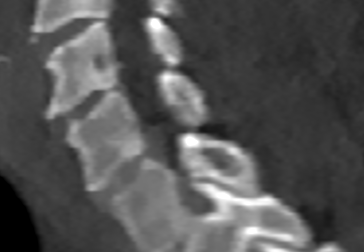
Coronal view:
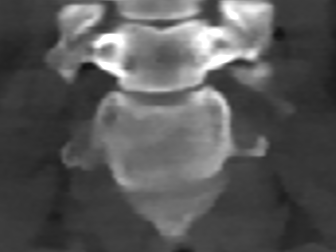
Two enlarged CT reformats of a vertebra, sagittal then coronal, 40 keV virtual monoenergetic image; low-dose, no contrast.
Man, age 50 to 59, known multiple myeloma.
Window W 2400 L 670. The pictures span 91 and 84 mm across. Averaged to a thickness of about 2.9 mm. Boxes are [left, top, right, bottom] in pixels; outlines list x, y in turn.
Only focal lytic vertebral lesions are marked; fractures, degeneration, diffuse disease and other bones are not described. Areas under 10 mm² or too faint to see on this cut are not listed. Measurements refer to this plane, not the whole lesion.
The pictures show the cervical and thoracic spine.
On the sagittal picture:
No lytic lesion is recorded on this cut.
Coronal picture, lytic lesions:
No lytic lesion is recorded on this cut.